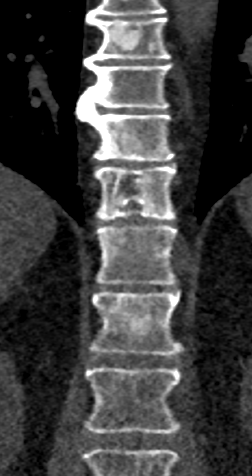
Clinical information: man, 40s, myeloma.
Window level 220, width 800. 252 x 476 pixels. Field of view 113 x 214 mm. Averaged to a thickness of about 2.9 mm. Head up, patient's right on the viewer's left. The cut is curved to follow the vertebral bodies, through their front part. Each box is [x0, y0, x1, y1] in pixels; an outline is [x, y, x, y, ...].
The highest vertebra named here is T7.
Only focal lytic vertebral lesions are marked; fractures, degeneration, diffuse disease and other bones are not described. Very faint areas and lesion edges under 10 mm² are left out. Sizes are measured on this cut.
Spine CT, coronal reformat, conventional image; low-dose technique without contrast.
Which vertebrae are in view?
Vertebrae in view: T7 to L3.
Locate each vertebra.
T7: [87, 0, 163, 17]; T8: [84, 18, 169, 63]; T9: [76, 63, 170, 111]; T10: [78, 109, 172, 160]; T11: [95, 167, 175, 219]; T12: [96, 226, 177, 284]; L1: [91, 292, 182, 354]; L2: [84, 368, 180, 432]; L3: [83, 450, 177, 475]
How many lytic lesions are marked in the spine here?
Two osteolytic lesions.
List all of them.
- Osteolytic lesion, 10 by 8 mm, at [119, 175, 138, 195].
- Osteolytic lesion, 8 by 4 mm, at [125, 201, 142, 210].